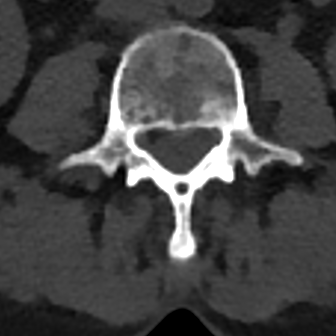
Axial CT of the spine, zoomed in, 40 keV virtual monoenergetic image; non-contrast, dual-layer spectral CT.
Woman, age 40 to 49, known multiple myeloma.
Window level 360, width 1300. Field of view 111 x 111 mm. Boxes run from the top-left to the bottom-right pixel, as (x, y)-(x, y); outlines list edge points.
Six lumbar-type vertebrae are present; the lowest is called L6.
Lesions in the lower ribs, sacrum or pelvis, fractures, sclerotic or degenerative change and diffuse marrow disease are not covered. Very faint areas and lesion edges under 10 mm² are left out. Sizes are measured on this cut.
Region: lumbar spine.
The vertebra's cross-section is at (62, 27)-(302, 259).
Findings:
[{"label": "focal osteolytic lesion", "size": "5 x 4 mm", "location": "(179, 34)-(190, 49)"},
{"label": "focal osteolytic lesion", "size": "7 x 4 mm", "location": "(217, 80)-(234, 94)"}]